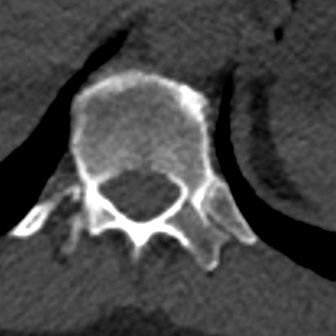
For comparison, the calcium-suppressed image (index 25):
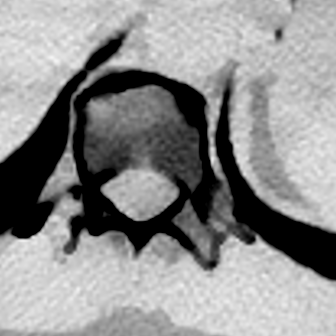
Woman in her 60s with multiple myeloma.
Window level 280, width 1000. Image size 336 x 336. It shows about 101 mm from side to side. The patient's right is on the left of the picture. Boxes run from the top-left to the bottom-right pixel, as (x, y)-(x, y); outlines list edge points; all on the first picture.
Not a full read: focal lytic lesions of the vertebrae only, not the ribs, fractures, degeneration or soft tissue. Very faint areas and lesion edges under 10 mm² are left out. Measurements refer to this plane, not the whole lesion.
Top picture: axial CT of the spine, zoomed in, conventional reconstruction; low-dose, no contrast.
Thoracic spine.
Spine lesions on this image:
No lytic lesion is recorded on this cut.